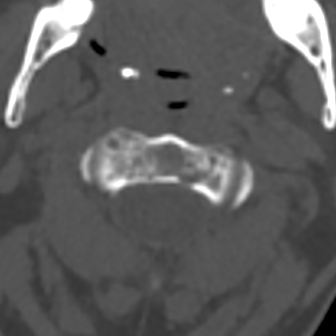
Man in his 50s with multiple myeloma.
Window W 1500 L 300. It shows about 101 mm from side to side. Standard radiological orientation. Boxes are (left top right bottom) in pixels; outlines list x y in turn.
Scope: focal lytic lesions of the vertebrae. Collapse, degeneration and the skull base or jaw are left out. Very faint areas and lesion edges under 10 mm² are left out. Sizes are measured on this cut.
Axial CT of the spine, zoomed in, conventional reconstruction; unenhanced low-dose dual-energy scan.
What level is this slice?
Levels in the slice: C1 and C2.
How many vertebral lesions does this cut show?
One focal lytic lesion.
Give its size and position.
Focal lytic lesion, 11 x 7 mm, outline (166 144 176 147 188 165 182 166 176 172 166 172 155 154); mean about 90 HU.